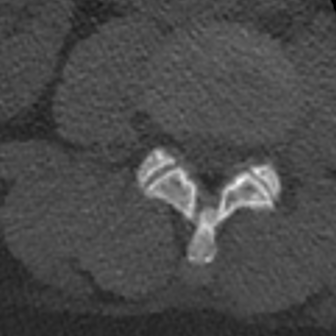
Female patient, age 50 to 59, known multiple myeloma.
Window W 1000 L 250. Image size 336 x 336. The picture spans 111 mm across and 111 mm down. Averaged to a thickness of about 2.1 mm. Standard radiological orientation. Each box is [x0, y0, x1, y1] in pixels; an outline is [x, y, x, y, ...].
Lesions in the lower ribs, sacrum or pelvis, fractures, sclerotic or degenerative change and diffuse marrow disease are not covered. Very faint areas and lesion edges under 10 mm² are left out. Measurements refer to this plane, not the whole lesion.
Axial CT of the spine, zoomed in, virtual monoenergetic reconstruction at 120 keV; low-dose, no contrast.
The slice lies in the lumbar spine.
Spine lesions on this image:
No lytic lesion was outlined on this cut.